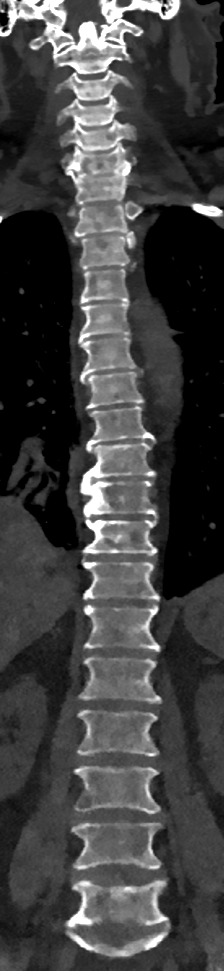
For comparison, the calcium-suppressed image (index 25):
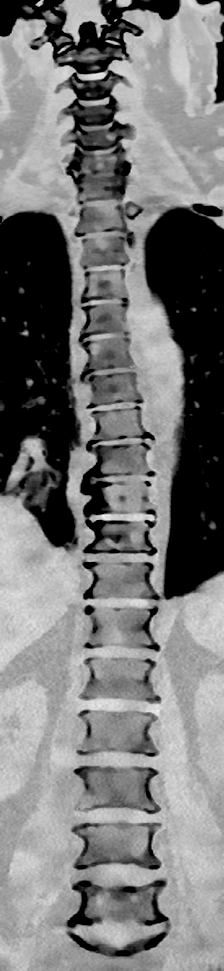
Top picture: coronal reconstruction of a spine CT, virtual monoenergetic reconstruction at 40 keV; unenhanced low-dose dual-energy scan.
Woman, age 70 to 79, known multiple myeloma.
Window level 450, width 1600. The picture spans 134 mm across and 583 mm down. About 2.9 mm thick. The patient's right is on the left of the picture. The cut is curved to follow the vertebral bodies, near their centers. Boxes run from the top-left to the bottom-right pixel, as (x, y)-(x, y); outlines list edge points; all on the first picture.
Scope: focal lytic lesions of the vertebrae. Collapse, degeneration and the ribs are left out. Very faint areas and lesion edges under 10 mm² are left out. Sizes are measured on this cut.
The image shows C1 to L5.
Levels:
C1: (29, 19)-(142, 53); C2: (54, 22)-(129, 74); C3: (57, 71)-(130, 100); C4: (58, 96)-(117, 124); C5: (60, 121)-(136, 150); C6: (62, 145)-(136, 176); C7: (67, 168)-(129, 204); T1: (75, 205)-(128, 235); T2: (80, 236)-(129, 268); T3: (81, 269)-(128, 302); T4: (80, 304)-(129, 340); T5: (81, 338)-(135, 377); T6: (81, 372)-(142, 408); T7: (86, 407)-(153, 447); T8: (81, 443)-(154, 486); T9: (81, 481)-(156, 515); T10: (83, 520)-(156, 554); T11: (83, 562)-(159, 599); T12: (85, 606)-(159, 651); L1: (79, 657)-(160, 701); L2: (78, 711)-(157, 755); L3: (75, 767)-(159, 812); L4: (72, 823)-(162, 868); L5: (67, 881)-(166, 926)
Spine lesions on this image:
[{"label": "osteolytic lesion", "size": "9 by 5 mm", "location": "(81, 158)-(90, 172)"},
{"label": "osteolytic lesion", "size": "8 by 3 mm", "location": "(90, 276)-(95, 287)"},
{"label": "osteolytic lesion", "size": "6 by 4 mm", "location": "(92, 345)-(98, 354)"},
{"label": "osteolytic lesion", "size": "14 by 9 mm", "location": "(105, 484)-(120, 506)"},
{"label": "osteolytic lesion", "size": "12 by 4 mm", "location": "(104, 538)-(122, 549)"},
{"label": "osteolytic lesion", "size": "12 by 8 mm", "location": "(130, 530)-(142, 549)"},
{"label": "osteolytic lesion", "size": "12 by 8 mm", "location": "(78, 790)-(92, 809)"},
{"label": "osteolytic lesion", "size": "11 by 8 mm", "location": "(96, 892)-(110, 907)"},
{"label": "osteolytic lesion", "size": "6 by 4 mm", "location": "(130, 895)-(139, 901)"}]